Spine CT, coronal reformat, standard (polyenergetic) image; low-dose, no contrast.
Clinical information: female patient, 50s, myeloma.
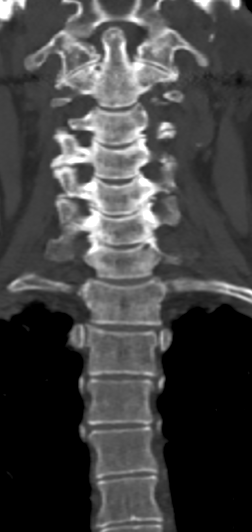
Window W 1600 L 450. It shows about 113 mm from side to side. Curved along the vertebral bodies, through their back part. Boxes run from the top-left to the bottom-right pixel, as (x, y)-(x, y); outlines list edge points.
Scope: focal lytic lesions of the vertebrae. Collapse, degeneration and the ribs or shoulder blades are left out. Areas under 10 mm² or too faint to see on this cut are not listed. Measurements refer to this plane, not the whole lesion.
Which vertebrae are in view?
The image shows C1 to T6.
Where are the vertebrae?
C1: (24, 28)-(208, 79)
C2: (50, 28)-(182, 107)
C3: (55, 104)-(174, 144)
C4: (50, 131)-(175, 177)
C5: (53, 166)-(175, 214)
C6: (55, 198)-(180, 244)
C7: (46, 229)-(180, 278)
T1: (83, 279)-(164, 325)
T2: (88, 328)-(156, 375)
T3: (87, 379)-(151, 424)
T4: (89, 427)-(156, 477)
T5: (98, 476)-(162, 525)
T6: (101, 525)-(162, 531)
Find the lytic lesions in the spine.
No lytic lesion is recorded on this cut.